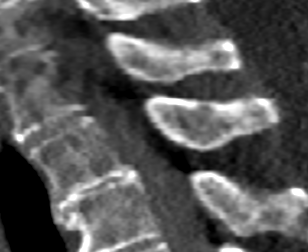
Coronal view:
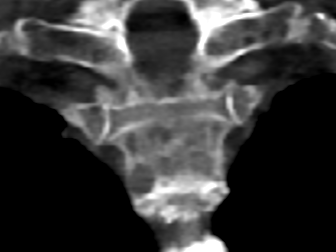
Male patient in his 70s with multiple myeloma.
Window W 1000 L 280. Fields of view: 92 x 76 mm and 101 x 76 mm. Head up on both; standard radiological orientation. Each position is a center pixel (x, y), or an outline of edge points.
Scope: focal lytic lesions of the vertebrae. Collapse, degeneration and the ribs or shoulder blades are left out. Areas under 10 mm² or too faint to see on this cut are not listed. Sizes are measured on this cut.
Sagittal and coronal CT close-ups of one vertebra, standard (polyenergetic) image; low-dose, no contrast.
Region: cervical and thoracic spine.
Centered on T2. Neighbors in view: C7, T1 and T3.
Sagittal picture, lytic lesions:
Osteolytic lesion, 7 by 4 mm, at center (23, 25). 6 by 4 mm osteolytic lesion, in 2 parts (size of the first), center (22, 85) and center (40, 67). Osteolytic lesion, 6 by 4 mm, at center (35, 112). 8 by 6 mm osteolytic lesion, outline (70, 165) (75, 165) (82, 173) (78, 181) (63, 187) (57, 174). 7 by 5 mm osteolytic lesion, outline (90, 159) (108, 159) (111, 168) (97, 175) (89, 167).
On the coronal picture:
Osteolytic lesion, 5 by 3 mm, at center (129, 142). 9 by 7 mm osteolytic lesion, outline (137, 165) (148, 167) (152, 171) (153, 182) (147, 192) (133, 192) (129, 185) (129, 178).
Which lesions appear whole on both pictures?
Sagittal center (69, 176) matches coronal center (141, 178); AP 8 mm, transverse 7 mm, craniocaudal 8 mm.